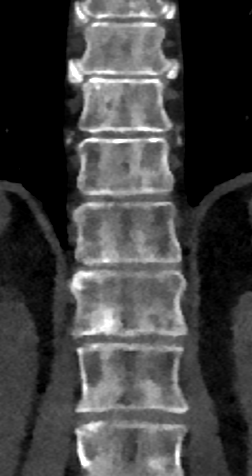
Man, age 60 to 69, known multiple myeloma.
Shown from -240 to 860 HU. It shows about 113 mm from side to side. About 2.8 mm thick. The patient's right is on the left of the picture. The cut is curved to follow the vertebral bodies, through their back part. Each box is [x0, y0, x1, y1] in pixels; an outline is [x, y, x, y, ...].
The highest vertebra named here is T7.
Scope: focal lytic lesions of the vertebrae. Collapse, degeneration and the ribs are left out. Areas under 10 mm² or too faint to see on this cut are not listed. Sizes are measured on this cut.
Spine CT, coronal reformat, monoenergetic 40 keV image; low-dose, no contrast.
Vertebrae in view: T7 to L2.
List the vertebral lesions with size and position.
8 x 6 mm lytic lesion, at [87, 147, 99, 162].
8 x 5 mm lytic lesion, at [153, 206, 165, 222].
12 x 8 mm lytic lesion, at [83, 361, 102, 386].
4 x 4 mm lytic lesion, at [125, 362, 133, 370].